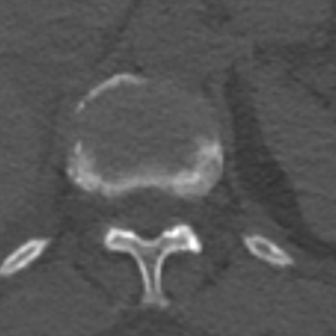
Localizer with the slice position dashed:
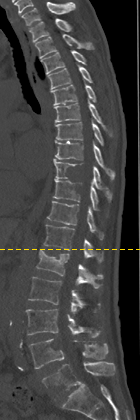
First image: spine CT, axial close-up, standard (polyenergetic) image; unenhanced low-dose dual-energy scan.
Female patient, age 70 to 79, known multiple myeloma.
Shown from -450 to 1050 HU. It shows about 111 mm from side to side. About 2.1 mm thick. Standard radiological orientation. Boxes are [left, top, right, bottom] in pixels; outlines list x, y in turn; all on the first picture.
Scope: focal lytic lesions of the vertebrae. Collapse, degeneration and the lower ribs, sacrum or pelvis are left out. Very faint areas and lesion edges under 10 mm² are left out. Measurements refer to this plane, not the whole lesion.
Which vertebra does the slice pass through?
The slice cuts parts of T12 and L1.
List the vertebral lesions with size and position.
No focal lytic lesion is marked on this image.